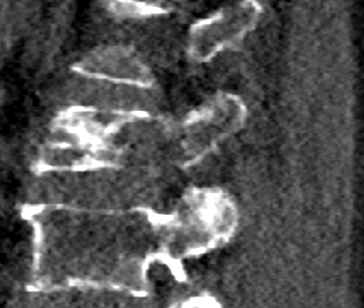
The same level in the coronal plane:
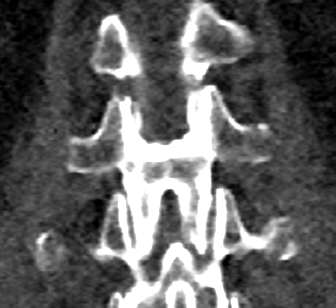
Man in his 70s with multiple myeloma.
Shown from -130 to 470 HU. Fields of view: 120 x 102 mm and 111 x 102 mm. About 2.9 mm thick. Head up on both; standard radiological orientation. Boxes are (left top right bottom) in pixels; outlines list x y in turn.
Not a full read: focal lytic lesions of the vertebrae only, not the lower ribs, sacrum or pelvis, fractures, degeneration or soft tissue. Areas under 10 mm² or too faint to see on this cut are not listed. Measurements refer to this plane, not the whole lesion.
Two enlarged CT reformats of a vertebra, sagittal then coronal, standard (polyenergetic) image; unenhanced low-dose dual-energy scan.
Lumbar spine.
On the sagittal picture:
[{"label": "focal osteolytic lesion", "size": "1.8 x 1.5 cm", "location": "in 2 parts (size of the first), (113 119 165 170) and (54 149 79 165)"},
{"label": "focal osteolytic lesion", "size": "0.6 x 0.3 cm", "location": "(95 113 113 122)"},
{"label": "focal osteolytic lesion", "size": "0.4 x 0.3 cm", "location": "(199 133 210 143)"},
{"label": "focal osteolytic lesion", "size": "3.7 x 1.5 cm", "location": "outline (60 210 71 215 83 211 105 215 136 211 150 224 157 239 156 248 141 254 97 246 79 253 66 251 64 246 55 245 63 231 51 220 51 213)"}]
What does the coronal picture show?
[{"label": "focal osteolytic lesion", "size": "0.6 x 0.3 cm", "location": "(223 135 239 144)"}]
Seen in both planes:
The lesion at (199 133 210 143) (sagittal) is the one at (223 135 239 144) (coronal): 4 mm front to back, 5 mm side to side, 3 mm tall.